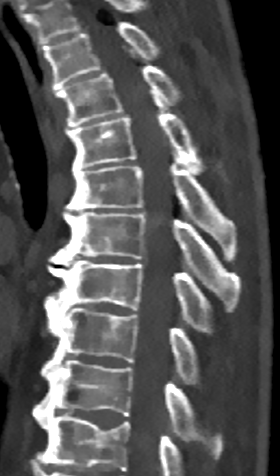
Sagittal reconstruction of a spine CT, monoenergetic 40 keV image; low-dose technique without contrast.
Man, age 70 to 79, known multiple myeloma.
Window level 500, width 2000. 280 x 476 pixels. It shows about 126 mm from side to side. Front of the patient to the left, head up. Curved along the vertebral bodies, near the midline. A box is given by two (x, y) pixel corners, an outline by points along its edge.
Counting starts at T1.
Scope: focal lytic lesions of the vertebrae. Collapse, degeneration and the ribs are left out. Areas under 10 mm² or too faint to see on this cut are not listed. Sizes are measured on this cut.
Levels shown: T1 to T10.
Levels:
T1: (24, 0)-(138, 43); T2: (44, 22)-(158, 89); T3: (57, 66)-(177, 126); T4: (68, 92)-(200, 173); T5: (68, 166)-(236, 259); T6: (53, 213)-(240, 309); T7: (49, 261)-(208, 330); T8: (42, 299)-(199, 383); T9: (35, 361)-(199, 439); T10: (33, 411)-(182, 475)
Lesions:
- Focal lytic lesion, 0.9 x 0.6 cm, at (82, 277)-(95, 295).
- Focal lytic lesion, 0.7 x 0.5 cm, at (76, 313)-(86, 327).
- Focal lytic lesion, 1.0 x 0.5 cm, seen as 2 separate areas, of which the first was measured, (68, 381)-(79, 402) and (72, 365)-(84, 375).
- Focal lytic lesion, 1.3 x 0.6 cm, at (60, 423)-(75, 447).